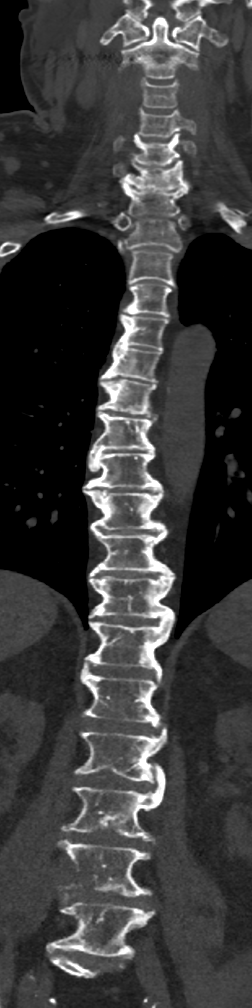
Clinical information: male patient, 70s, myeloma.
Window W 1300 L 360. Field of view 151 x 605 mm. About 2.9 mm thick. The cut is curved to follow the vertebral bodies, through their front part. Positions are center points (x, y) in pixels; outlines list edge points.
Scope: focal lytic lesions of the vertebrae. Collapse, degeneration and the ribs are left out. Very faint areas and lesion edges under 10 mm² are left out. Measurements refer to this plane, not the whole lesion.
Spine CT, coronal reformat, standard (polyenergetic) image; unenhanced low-dose dual-energy scan.
Levels shown: C1 to L5.
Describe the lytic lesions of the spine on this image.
- Osteolytic lesion, 13 mm, at center (161, 55); attenuation near 120 HU.
- Osteolytic lesion, 6 mm, at center (159, 120).
- Osteolytic lesion, 8 mm, at center (153, 156).
- Osteolytic lesion, 10 mm, at center (129, 433); attenuation near 80 HU.
- Osteolytic lesion, 12 mm, at center (129, 462); attenuation near 60 HU.
- Osteolytic lesion, 15 mm, seen as 2 separate areas, of which the first was measured, center (129, 516) and center (127, 500); attenuation near 50 HU.
- Osteolytic lesion, 14 mm, at center (134, 548); attenuation near 60 HU.
- Osteolytic lesion, 25 mm, outline (116, 581) (121, 582) (123, 585) (130, 585) (134, 582) (141, 581) (146, 581) (148, 583) (144, 589) (141, 588) (138, 592) (146, 603) (144, 611) (139, 612) (133, 610) (131, 604) (134, 596) (132, 594) (128, 594) (126, 596) (116, 596) (113, 594) (111, 588) (116, 584); attenuation near 80 HU.
- Osteolytic lesion, 7 mm, at center (131, 712).
- Osteolytic lesion, 6 mm, at center (125, 750).
- Osteolytic lesion, 34 mm, outline (81, 850) (84, 850) (86, 856) (94, 856) (96, 861) (93, 865) (94, 870) (112, 870) (116, 868) (118, 862) (115, 855) (120, 851) (124, 851) (127, 862) (124, 875) (109, 875) (106, 882) (100, 884) (97, 879) (98, 875) (94, 874) (91, 878) (94, 882) (92, 887) (79, 884) (77, 882) (77, 874) (80, 869) (77, 856); attenuation near 80 HU.
- Osteolytic lesion, 6 mm, at center (107, 929).